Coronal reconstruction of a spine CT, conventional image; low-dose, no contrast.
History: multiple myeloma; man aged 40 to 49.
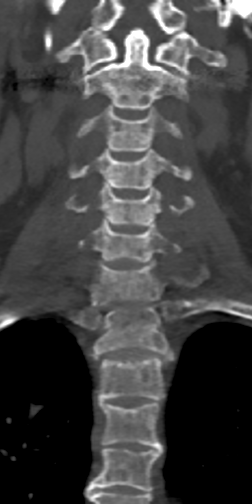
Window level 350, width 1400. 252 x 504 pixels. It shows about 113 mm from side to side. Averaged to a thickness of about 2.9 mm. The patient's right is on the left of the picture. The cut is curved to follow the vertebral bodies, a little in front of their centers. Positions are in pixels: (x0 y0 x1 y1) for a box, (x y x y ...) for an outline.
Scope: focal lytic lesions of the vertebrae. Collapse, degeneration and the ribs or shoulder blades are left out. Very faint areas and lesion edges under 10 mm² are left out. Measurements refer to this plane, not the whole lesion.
Vertebrae in view: C1 to T5.
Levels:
C1: (57 27 225 76); C2: (81 28 187 109); C3: (78 106 181 151); C4: (70 149 192 189); C5: (66 186 194 225); C6: (78 221 181 262); C7: (89 264 206 305); T1: (93 308 168 354); T2: (98 357 164 399); T3: (100 403 160 447); T4: (87 448 158 489); T5: (89 492 151 503)
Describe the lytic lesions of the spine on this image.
[{"label": "focal lytic lesion", "size": "9 x 6 mm", "location": "(135 76 154 89)"},
{"label": "focal lytic lesion", "size": "4 x 3 mm", "location": "(141 95 149 102)"},
{"label": "focal lytic lesion", "size": "5 x 3 mm", "location": "(143 370 149 381)"},
{"label": "focal lytic lesion", "size": "6 x 4 mm", "location": "(117 470 125 480)"},
{"label": "focal lytic lesion", "size": "7 x 6 mm", "location": "(130 460 144 472)"}]